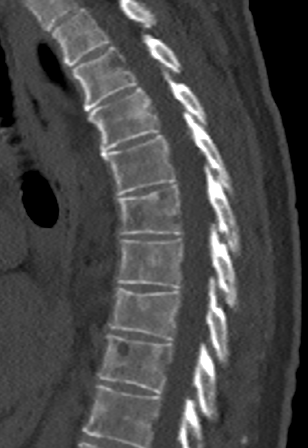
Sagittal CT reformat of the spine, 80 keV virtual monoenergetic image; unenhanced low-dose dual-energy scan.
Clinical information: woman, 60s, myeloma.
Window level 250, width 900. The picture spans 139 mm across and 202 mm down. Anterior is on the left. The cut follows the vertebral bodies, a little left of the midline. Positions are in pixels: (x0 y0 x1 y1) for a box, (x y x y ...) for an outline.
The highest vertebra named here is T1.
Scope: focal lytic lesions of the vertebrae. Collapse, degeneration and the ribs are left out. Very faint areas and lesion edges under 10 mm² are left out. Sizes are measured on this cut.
Levels shown: T1 to T10.
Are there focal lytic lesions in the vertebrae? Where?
Lytic lesion, 5 mm, at (111 57 121 66). Lytic lesion, 11 mm, at (128 205 144 227). 6 mm lytic lesion, at (118 343 128 355). Partly shown lytic lesion, at (189 437 197 447).
In all, four lytic lesions on this image.